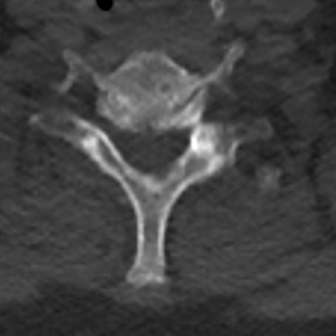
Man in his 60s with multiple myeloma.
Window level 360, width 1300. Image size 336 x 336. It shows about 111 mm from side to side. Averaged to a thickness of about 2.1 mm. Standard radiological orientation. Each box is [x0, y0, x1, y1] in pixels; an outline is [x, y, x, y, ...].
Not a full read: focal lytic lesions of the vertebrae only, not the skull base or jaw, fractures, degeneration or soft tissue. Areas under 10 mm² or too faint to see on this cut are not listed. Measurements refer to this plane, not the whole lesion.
Spine CT, axial close-up, conventional reconstruction; low-dose technique without contrast.
Region: cervical spine.
Findings:
No lytic lesion is recorded on this cut.